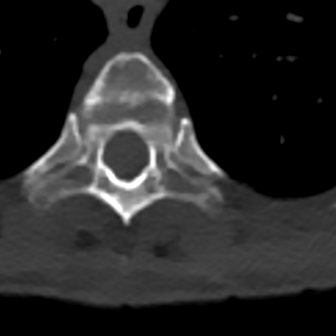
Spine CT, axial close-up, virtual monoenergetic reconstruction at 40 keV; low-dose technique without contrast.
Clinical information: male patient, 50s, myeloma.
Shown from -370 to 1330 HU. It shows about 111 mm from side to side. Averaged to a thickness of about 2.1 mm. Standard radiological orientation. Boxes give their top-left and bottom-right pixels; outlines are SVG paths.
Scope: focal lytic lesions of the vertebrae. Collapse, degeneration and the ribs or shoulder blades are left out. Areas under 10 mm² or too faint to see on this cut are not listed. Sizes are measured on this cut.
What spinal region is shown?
Region: thoracic spine.
The slice cuts parts of T3 and T4.
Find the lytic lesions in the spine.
No lytic lesion was outlined on this cut.